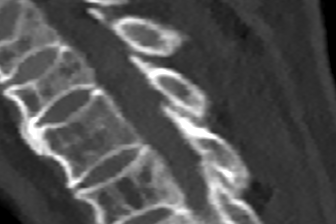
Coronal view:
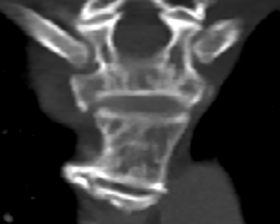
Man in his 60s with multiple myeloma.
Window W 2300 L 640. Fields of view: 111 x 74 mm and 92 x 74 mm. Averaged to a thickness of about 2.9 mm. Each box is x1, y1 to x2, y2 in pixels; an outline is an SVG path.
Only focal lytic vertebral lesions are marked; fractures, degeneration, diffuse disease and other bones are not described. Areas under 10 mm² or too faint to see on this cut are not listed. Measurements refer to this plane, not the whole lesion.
Spine CT, one level in sagittal and coronal reformats, monoenergetic 40 keV image; low-dose, no contrast.
Thoracic spine.
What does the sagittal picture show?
Partly shown osteolytic lesion, at x1=0 y1=51 x2=14 y2=65.
5 by 4 mm osteolytic lesion, at x1=18 y1=36 x2=29 y2=50.
9 by 4 mm osteolytic lesion, at x1=18 y1=90 x2=38 y2=111.
4 by 3 mm osteolytic lesion, at x1=60 y1=65 x2=71 y2=76.
18 by 12 mm osteolytic lesion, outline M72 123H82L90 134L100 132L103 135V142L97 148L83 152L85 156L83 161H77L51 148L48 133L58 128H69Z.
15 by 12 mm osteolytic lesion, in 2 parts (size of the first), outline M145 166L150 169V181L145 186L153 197L147 198L143 192H140L142 204L141 207L135 209L125 201V195L119 191L116 184L125 177L131 180L133 186L137 188L140 184L138 177Z and outline M101 192L112 197L114 209L118 207L126 211L117 213L112 223H107V213L98 202V195Z.
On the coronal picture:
- Partly shown osteolytic lesion, at x1=168 y1=0 x2=192 y2=6.
- 11 by 6 mm osteolytic lesion, at x1=128 y1=69 x2=157 y2=89.
- 10 by 5 mm osteolytic lesion, at x1=170 y1=45 x2=184 y2=76.
- 10 by 9 mm osteolytic lesion, in 2 parts (size of the first), outline M153 127L171 129L166 139V148L161 155L158 154L156 142L142 138L144 132Z and x1=137 y1=149 x2=157 y2=170.
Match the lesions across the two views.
Sagittal x1=18 y1=90 x2=38 y2=111 matches coronal x1=170 y1=45 x2=184 y2=76; AP 7 mm, transverse 5 mm, craniocaudal 10 mm.
The lesion at x1=60 y1=65 x2=71 y2=76 (sagittal) is the one at x1=128 y1=69 x2=157 y2=89 (coronal): 4 mm front to back, 10 mm side to side, 7 mm tall.